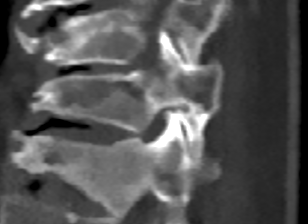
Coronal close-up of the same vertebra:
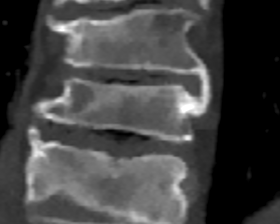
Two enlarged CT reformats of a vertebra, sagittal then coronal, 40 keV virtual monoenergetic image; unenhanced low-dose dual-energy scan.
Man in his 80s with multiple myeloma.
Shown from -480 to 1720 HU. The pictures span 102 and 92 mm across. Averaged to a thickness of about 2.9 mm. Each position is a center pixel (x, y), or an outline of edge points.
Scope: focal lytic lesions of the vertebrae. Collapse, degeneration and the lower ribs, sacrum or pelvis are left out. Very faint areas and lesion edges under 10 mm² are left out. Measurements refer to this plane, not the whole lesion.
Region: thoracic and lumbar spine.
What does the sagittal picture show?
[{"label": "focal lytic lesion", "size": "5 x 4 mm", "location": "center (59, 36)"},
{"label": "focal lytic lesion", "size": "27 x 9 mm", "location": "outline (95, 79) (102, 79) (108, 83) (130, 81) (141, 90) (141, 97) (136, 98) (125, 89) (116, 87) (108, 96) (88, 99) (90, 104) (87, 107) (75, 102) (65, 106) (61, 104) (64, 92) (81, 92) (85, 81)"},
{"label": "focal lytic lesion", "size": "5 x 4 mm", "location": "center (52, 158)"}]
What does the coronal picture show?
[{"label": "focal lytic lesion", "size": "10 x 5 mm", "location": "center (168, 21)"},
{"label": "focal lytic lesion", "size": "10 x 8 mm", "location": "center (81, 98)"}]
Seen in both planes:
The lesion at center (101, 93) (sagittal) is the one at center (81, 98) (coronal): 27 mm front to back, 8 mm side to side, 9 mm tall.